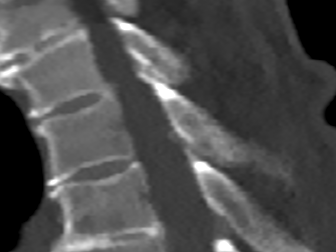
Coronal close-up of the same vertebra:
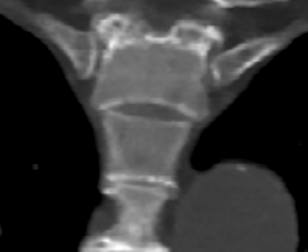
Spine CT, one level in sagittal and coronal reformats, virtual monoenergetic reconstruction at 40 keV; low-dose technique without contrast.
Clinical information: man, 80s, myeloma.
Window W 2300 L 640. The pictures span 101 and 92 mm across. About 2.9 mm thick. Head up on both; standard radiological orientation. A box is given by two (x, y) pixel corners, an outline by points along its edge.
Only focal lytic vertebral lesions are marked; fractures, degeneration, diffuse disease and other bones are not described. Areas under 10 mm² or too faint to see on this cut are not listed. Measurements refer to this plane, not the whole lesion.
Region: thoracic spine.
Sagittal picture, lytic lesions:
No lytic lesion was outlined on this cut.
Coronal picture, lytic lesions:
No lytic lesion is recorded on this cut.